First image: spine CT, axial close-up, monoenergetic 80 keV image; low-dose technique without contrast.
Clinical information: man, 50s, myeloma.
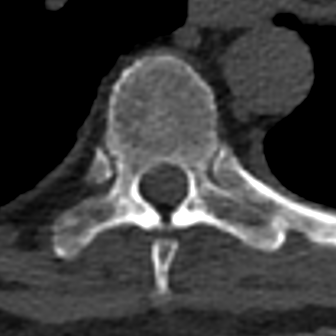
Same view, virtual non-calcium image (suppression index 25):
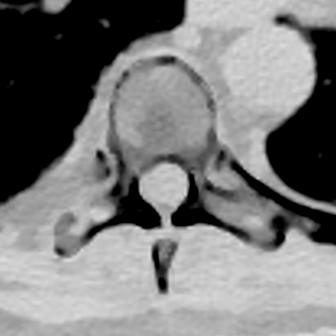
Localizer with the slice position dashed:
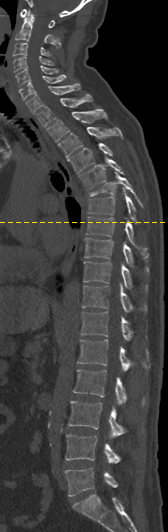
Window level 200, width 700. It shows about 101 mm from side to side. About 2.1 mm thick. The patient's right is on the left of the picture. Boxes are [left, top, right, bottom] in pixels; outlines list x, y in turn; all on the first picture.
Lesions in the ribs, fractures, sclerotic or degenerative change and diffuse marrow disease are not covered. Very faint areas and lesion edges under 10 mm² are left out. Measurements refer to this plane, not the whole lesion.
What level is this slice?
Levels in the slice: T7 and T8.
Vertebra: [54, 53, 284, 257].
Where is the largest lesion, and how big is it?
11 mm focal osteolytic lesion, outline [119, 113, 130, 121, 129, 129, 141, 136, 137, 146, 133, 146, 121, 131, 121, 125, 116, 119].